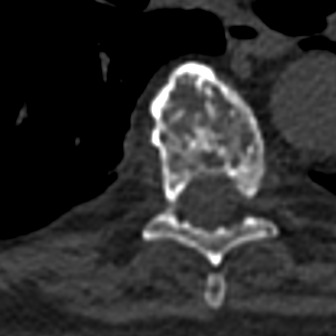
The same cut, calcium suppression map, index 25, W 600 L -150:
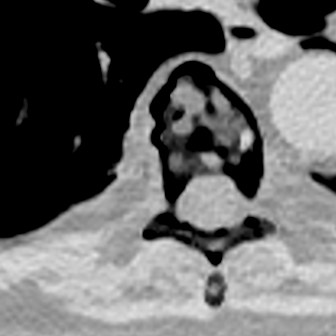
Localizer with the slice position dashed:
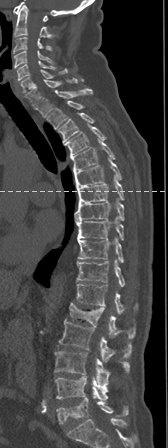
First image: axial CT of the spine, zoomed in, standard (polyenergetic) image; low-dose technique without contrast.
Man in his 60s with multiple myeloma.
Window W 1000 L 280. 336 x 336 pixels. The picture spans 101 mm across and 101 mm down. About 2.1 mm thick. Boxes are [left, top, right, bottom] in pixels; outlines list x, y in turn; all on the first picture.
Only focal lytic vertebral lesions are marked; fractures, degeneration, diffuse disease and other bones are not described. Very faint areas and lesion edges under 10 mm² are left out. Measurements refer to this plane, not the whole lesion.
The slice cuts parts of T6 and T7.
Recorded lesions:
15 by 10 mm lytic lesion, outline [181, 84, 193, 86, 197, 94, 204, 96, 207, 121, 202, 121, 200, 111, 195, 112, 191, 115, 191, 130, 176, 134, 176, 124, 185, 115, 185, 111, 173, 102, 170, 95].
7 by 4 mm lytic lesion, at [202, 153, 223, 165].
5 by 4 mm lytic lesion, at [241, 133, 253, 148].